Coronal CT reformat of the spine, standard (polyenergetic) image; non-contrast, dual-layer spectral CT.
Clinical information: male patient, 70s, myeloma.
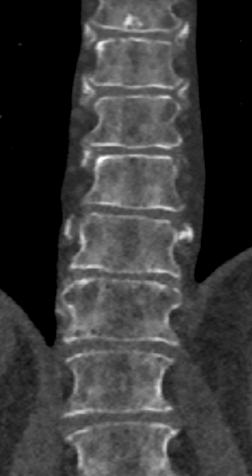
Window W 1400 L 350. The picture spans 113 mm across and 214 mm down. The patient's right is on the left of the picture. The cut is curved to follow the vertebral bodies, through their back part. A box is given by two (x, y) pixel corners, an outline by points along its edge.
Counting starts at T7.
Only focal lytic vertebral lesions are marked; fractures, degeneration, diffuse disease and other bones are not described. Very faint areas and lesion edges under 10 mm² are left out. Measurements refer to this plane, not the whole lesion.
The image shows T7 to L2.
Vertebrae:
T7: (91, 0)-(179, 32)
T8: (90, 38)-(180, 89)
T9: (87, 95)-(181, 148)
T10: (83, 155)-(183, 210)
T11: (70, 213)-(179, 276)
T12: (62, 278)-(181, 343)
L1: (63, 351)-(172, 415)
L2: (67, 422)-(176, 475)
Lesions:
5 by 3 mm focal lytic lesion, at (98, 12)-(105, 23). Focal lytic lesion, 6 by 5 mm, at (162, 15)-(173, 27). 10 by 4 mm focal lytic lesion, at (128, 51)-(137, 70). 5 by 4 mm focal lytic lesion, at (136, 112)-(146, 122). 9 by 5 mm focal lytic lesion, at (163, 99)-(174, 117). Focal lytic lesion, 8 by 6 mm, at (83, 282)-(98, 298). 9 by 7 mm focal lytic lesion, at (114, 355)-(130, 372); mean about 0 HU.
Total: seven focal lytic lesions.